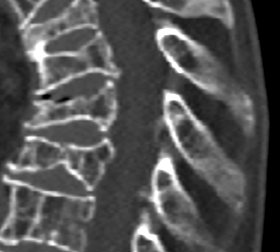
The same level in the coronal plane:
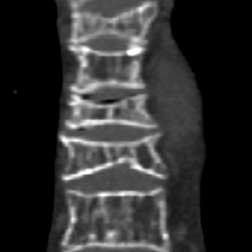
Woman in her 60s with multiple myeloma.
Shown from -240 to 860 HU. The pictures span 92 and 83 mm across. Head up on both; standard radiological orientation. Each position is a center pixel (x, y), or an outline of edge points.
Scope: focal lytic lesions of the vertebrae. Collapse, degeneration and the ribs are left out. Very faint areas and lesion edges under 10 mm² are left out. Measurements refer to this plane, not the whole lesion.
Spine CT, one level in sagittal and coronal reformats, standard (polyenergetic) image; low-dose, no contrast.
The pictures show the thoracic spine.
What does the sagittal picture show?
- Partly shown focal osteolytic lesion, at center (22, 6).
- 0.6 x 0.3 cm focal osteolytic lesion, at center (97, 57).
- 0.5 x 0.3 cm focal osteolytic lesion, at center (58, 113).
- 0.6 x 0.5 cm focal osteolytic lesion, at center (98, 106).
- 0.8 x 0.4 cm focal osteolytic lesion, in 2 parts (size of the first), center (96, 155) and center (44, 150).
- 0.9 x 0.6 cm focal osteolytic lesion, in 3 parts (size of the first), center (52, 209), center (23, 196) and center (21, 227).
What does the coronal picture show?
0.7 x 0.3 cm focal osteolytic lesion, at center (129, 26).
1.0 x 0.8 cm focal osteolytic lesion, at center (100, 66).
0.5 x 0.3 cm focal osteolytic lesion, at center (99, 113).
0.8 x 0.4 cm focal osteolytic lesion, at center (144, 156).
1.7 x 0.9 cm focal osteolytic lesion, in 4 parts (size of the first), center (146, 219), center (87, 230), center (87, 207) and center (115, 203).
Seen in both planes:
Sagittal center (97, 57) matches coronal center (100, 66); AP 3 mm, transverse 8 mm, craniocaudal 8 mm.
Sagittal center (58, 113) matches coronal center (99, 113); AP 5 mm, transverse 5 mm, craniocaudal 3 mm.